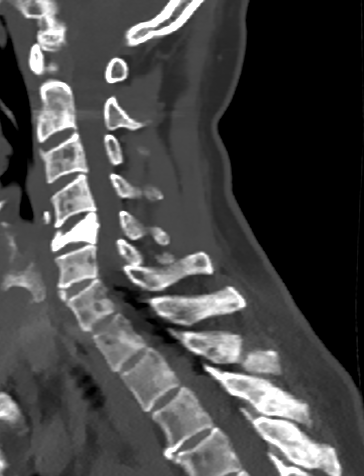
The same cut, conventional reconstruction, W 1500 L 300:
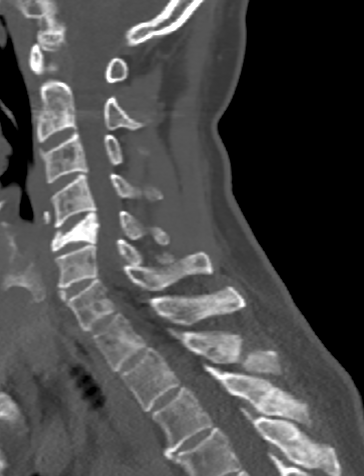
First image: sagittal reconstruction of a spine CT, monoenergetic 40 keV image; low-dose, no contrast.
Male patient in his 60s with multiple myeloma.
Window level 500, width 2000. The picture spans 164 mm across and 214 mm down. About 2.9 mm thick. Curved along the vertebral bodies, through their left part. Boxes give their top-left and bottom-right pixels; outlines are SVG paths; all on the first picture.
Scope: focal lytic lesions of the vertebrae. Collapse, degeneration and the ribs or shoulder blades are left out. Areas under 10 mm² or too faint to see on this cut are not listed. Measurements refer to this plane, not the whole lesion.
Levels shown: C1 to T5.
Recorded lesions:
6 x 5 mm focal lytic lesion, at x1=63 y1=148 x2=73 y2=159.